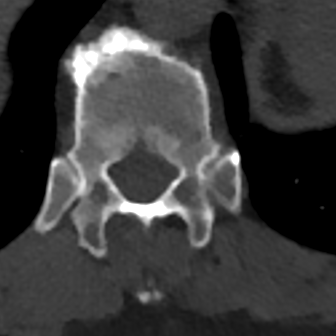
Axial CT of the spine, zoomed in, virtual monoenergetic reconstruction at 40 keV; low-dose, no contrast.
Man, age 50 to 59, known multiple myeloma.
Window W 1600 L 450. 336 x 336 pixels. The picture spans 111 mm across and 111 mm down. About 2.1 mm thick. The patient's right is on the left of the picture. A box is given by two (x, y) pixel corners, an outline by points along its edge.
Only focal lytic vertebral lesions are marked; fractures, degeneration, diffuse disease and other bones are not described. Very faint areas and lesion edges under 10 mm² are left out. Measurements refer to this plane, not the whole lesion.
Thoracic spine.
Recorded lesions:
| Finding | Size | Location |
|---|---|---|
| focal osteolytic lesion | 7 mm | (91, 182)-(106, 203) |
| focal osteolytic lesion | 10 mm | (174, 177)-(195, 205) |